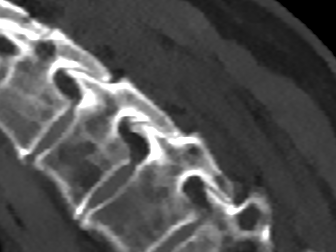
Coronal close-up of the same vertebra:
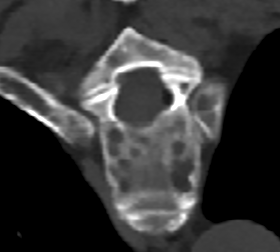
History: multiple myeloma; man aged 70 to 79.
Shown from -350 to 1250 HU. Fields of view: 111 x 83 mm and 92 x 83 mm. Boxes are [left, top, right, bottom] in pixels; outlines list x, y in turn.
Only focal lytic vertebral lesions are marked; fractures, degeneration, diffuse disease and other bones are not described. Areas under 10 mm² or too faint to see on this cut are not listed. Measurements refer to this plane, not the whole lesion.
Spine CT, one level in sagittal and coronal reformats, virtual monoenergetic reconstruction at 40 keV; low-dose technique without contrast.
Region: thoracic spine.
The pictures are centered on T3. Also in view: T1, T2, T4 and T5.
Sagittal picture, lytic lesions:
- Lytic lesion, 5 by 3 mm, at [41, 44, 52, 55].
- Lytic lesion, 18 by 13 mm, outline [85, 142, 96, 144, 96, 150, 85, 158, 102, 172, 91, 187, 83, 190, 74, 180, 73, 167, 59, 161, 59, 144].
- Lytic lesion, 11 by 10 mm, outline [118, 201, 126, 205, 129, 217, 123, 222, 123, 232, 116, 235, 108, 223, 97, 217, 97, 212].
- Lytic lesion, 7 by 3 mm, at [153, 210, 161, 229].
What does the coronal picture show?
- Lytic lesion, 9 by 6 mm, outline [112, 129, 118, 130, 123, 137, 117, 144, 119, 153, 115, 155, 109, 152, 109, 139, 106, 136, 106, 133].
- Lytic lesion, 4 by 2 mm, at [121, 178, 128, 191].
- Lytic lesion, 12 by 8 mm, seen as 2 separate areas, of which the first was measured, outline [177, 158, 190, 158, 194, 166, 193, 171, 188, 175, 191, 187, 187, 191, 178, 190, 171, 179, 174, 161] and [171, 141, 185, 155].